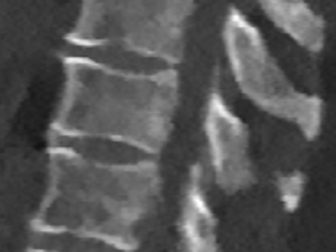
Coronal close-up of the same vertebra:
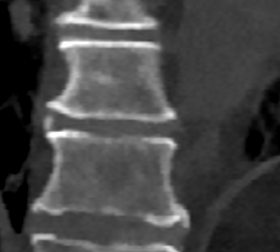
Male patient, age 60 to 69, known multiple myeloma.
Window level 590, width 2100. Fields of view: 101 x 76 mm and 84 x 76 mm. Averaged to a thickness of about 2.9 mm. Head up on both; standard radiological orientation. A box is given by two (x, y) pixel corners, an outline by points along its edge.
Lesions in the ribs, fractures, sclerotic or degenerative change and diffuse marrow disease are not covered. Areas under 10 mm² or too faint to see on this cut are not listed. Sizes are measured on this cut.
Two enlarged CT reformats of a vertebra, sagittal then coronal, 40 keV virtual monoenergetic image; unenhanced low-dose dual-energy scan.
Thoracic spine.
Centered on T10. Neighbors in view: T8, T9, T11 and T12.
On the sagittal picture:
| Finding | Size | Location |
|---|---|---|
| focal osteolytic lesion | 11 by 9 mm | (93, 9)-(124, 38) |
| focal osteolytic lesion | 9 by 5 mm | (66, 101)-(88, 128) |
| focal osteolytic lesion | 5 by 3 mm | (84, 71)-(94, 86) |
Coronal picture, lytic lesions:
| Finding | Size | Location |
|---|---|---|
| focal osteolytic lesion | 5 by 4 mm | (91, 6)-(107, 19) |
| focal osteolytic lesion | 11 by 7 mm | (130, 85)-(159, 113) |
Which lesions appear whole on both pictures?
The lesion at (66, 101)-(88, 128) (sagittal) is the one at (130, 85)-(159, 113) (coronal): 7 mm front to back, 9 mm side to side, 8 mm tall.